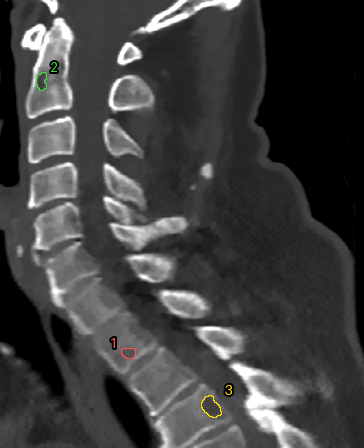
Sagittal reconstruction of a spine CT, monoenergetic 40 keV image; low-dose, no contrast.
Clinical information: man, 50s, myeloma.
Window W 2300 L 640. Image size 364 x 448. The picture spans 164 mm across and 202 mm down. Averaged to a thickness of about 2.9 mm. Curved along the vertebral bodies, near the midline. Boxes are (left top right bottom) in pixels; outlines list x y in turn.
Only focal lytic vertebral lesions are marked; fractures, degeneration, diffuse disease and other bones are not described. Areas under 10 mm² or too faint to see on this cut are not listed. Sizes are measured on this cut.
Vertebrae in view: C1 to T4.
Levels:
C1: (22 24 141 64); C2: (27 18 154 118); C3: (29 115 143 162); C4: (29 162 143 207); C5: (33 197 145 250); C6: (33 216 186 302); C7: (57 255 173 335); T1: (96 290 208 373); T2: (129 326 243 415); T3: (153 363 326 447); T4: (194 409 316 447)
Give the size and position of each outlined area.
1. Focal osteolytic lesion, 6 x 4 mm, at (122 349 134 357).
2. Focal osteolytic lesion, 8 x 4 mm, at (37 73 45 89).
3. Focal osteolytic lesion, 10 x 6 mm, at (202 396 220 416).